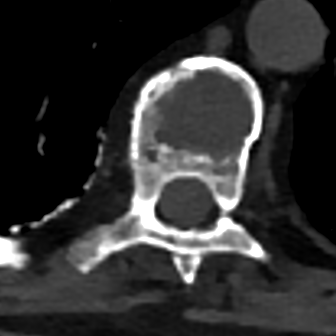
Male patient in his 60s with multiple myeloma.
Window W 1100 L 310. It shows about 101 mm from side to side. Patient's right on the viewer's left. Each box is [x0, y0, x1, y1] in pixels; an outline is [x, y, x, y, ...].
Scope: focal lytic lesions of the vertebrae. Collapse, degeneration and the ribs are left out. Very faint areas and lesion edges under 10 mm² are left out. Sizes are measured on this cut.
Transverse CT image centered on the spine, monoenergetic 40 keV image; low-dose, no contrast.
Region: thoracic spine.
The slice cuts parts of T7 and T8.
The vertebra's cross-section is at [70, 59, 261, 266].
Findings:
Focal osteolytic lesion, 31 mm, outline [198, 72, 221, 72, 239, 82, 251, 103, 250, 132, 221, 158, 176, 149, 154, 137, 164, 118, 158, 106, 164, 93, 182, 87].
Summary: one focal osteolytic lesion.